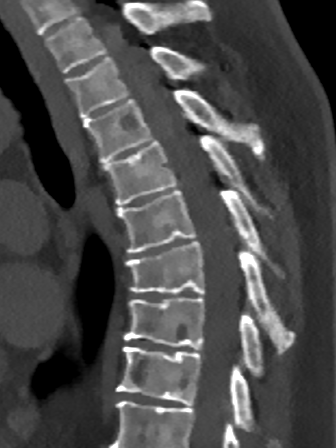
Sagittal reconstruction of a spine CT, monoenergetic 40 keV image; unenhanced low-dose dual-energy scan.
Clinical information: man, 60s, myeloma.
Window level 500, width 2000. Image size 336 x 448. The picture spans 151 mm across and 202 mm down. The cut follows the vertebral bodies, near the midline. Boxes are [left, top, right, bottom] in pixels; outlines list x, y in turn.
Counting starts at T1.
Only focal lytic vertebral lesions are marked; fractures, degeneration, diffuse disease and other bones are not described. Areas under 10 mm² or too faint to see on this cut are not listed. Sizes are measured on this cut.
Vertebrae in view: T1 to T10.
Findings:
- 9 mm lytic lesion, at [120, 114, 138, 130].
- 7 mm lytic lesion, at [176, 324, 186, 338].
- 12 mm lytic lesion, at [131, 358, 147, 381].